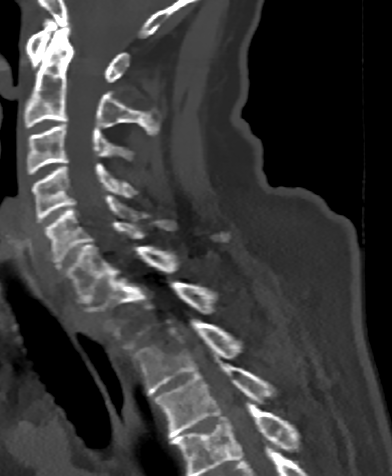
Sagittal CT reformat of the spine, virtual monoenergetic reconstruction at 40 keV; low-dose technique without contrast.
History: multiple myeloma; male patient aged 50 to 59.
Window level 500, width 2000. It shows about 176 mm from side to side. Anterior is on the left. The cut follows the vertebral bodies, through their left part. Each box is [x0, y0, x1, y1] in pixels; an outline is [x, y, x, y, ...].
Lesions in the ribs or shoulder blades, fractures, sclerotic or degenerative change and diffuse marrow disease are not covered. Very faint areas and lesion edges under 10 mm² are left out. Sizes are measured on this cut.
The image shows C1 to T5.
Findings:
Focal lytic lesion, 16 x 9 mm, outline [45, 76, 52, 82, 61, 82, 57, 91, 57, 96, 54, 99, 54, 101, 59, 104, 58, 108, 54, 106, 54, 102, 50, 98, 43, 97, 41, 94, 45, 88]. Focal lytic lesion, 53 x 33 mm, seen as 3 separate areas, of which the first was measured, outline [121, 273, 144, 278, 154, 293, 161, 296, 152, 302, 168, 306, 161, 312, 159, 321, 168, 325, 164, 327, 169, 336, 183, 345, 174, 358, 187, 361, 177, 370, 177, 375, 165, 373, 168, 366, 162, 364, 164, 353, 157, 344, 134, 348, 135, 340, 150, 327, 145, 326, 122, 345, 134, 363, 139, 361, 145, 380, 145, 384, 141, 384, 134, 365, 108, 347, 109, 343, 86, 318, 86, 313, 116, 308, 127, 302, 144, 304, 142, 307, 147, 310, 153, 308, 145, 301, 149, 297, 147, 290, 136, 282, 118, 278], [92, 279, 110, 306] and [75, 269, 92, 289]. Focal lytic lesion, 10 x 4 mm, seen as 2 separate areas, of which the first was measured, [197, 445, 212, 463] and [210, 437, 228, 443].
Summary: three focal lytic lesions. The largest measures 53 x 33 mm.